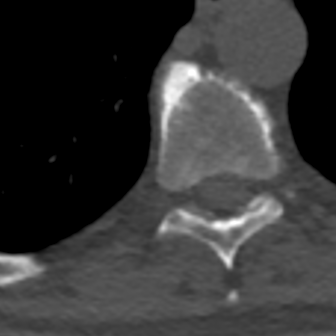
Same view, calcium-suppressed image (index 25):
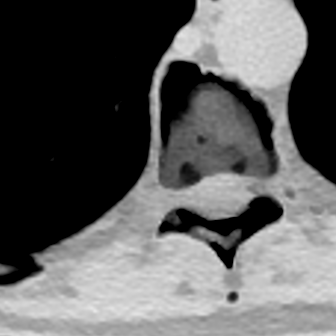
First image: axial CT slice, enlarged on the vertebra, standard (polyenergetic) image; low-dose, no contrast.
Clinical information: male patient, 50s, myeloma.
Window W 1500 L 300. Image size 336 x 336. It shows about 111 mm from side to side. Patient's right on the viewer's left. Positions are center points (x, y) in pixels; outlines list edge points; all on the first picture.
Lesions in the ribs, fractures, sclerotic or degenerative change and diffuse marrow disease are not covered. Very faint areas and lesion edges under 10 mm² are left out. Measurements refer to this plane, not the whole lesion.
Thoracic spine.
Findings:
No lytic lesion is recorded on this cut.